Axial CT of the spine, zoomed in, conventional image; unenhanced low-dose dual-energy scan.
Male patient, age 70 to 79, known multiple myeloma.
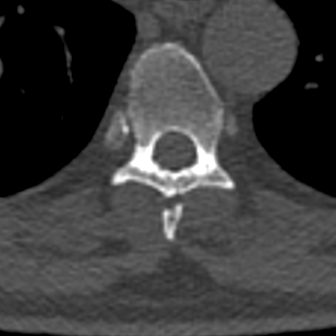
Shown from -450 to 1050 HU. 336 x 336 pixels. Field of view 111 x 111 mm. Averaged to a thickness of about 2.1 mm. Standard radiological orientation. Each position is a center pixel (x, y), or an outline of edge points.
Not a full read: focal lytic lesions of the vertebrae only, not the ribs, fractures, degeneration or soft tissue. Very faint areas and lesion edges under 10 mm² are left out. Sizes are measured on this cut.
Region: thoracic spine.
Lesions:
No lytic lesion is recorded on this cut.